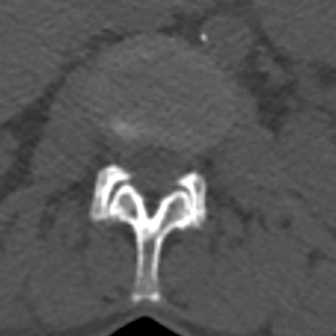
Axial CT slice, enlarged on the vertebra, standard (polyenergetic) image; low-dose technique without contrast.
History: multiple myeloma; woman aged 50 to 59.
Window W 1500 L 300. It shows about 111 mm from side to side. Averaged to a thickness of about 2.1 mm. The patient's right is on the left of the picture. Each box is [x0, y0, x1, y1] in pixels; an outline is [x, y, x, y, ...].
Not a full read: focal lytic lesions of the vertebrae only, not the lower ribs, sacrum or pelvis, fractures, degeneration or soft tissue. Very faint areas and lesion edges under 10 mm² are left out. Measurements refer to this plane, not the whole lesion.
Region: lumbar spine.
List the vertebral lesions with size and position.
No lytic lesion was outlined on this cut.